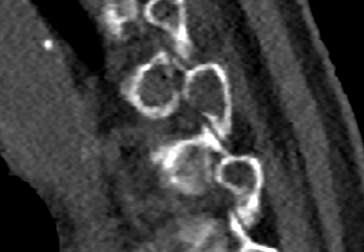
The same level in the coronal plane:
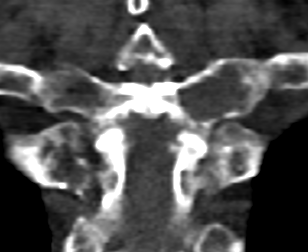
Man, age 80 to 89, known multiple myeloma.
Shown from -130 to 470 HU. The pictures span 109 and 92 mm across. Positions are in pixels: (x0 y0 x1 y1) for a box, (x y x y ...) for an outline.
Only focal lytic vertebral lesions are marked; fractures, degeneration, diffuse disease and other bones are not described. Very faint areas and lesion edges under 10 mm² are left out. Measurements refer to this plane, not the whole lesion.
Spine CT, one level in sagittal and coronal reformats, conventional reconstruction; unenhanced low-dose dual-energy scan.
Region: thoracic spine.
The pictures are centered on T7. Neighbors in view: T6, T8 and T9.
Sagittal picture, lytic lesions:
- 14 by 9 mm focal osteolytic lesion, at (192 70 224 114).
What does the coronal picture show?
20 by 12 mm focal osteolytic lesion, at (178 69 245 118).
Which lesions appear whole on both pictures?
The lesion at (192 70 224 114) (sagittal) is the one at (178 69 245 118) (coronal): 10 mm front to back, 20 mm side to side, 15 mm tall.